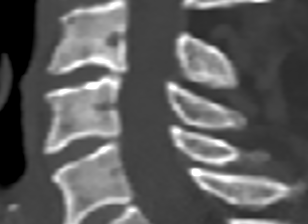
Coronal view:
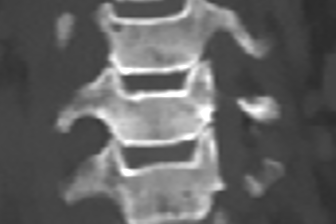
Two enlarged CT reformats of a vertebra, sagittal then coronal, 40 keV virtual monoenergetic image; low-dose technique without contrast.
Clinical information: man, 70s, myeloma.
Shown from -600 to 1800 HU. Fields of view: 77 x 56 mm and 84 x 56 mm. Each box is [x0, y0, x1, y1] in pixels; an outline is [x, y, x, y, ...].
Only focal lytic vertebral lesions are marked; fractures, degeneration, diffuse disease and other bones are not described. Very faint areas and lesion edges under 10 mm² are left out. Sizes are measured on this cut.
The pictures show the cervical spine.
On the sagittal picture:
No lytic lesion is recorded on this cut.
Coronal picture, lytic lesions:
- Focal lytic lesion, 6 x 3 mm, at [109, 159, 123, 182].